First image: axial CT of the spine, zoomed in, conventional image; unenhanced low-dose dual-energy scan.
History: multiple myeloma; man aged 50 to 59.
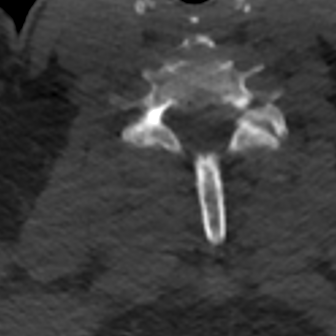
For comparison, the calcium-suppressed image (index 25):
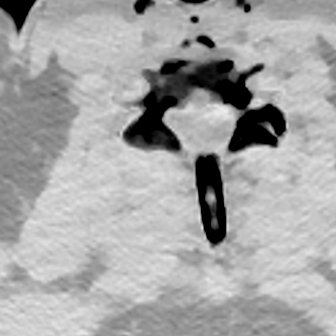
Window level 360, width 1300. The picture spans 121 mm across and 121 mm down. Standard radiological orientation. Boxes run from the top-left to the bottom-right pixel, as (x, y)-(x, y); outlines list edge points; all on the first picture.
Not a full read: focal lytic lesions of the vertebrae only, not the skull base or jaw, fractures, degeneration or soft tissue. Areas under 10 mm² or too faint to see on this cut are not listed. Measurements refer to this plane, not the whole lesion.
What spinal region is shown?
Region: cervical spine.
The slice cuts parts of C6 and C7.
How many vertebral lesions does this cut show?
No lytic lesion is recorded on this cut.